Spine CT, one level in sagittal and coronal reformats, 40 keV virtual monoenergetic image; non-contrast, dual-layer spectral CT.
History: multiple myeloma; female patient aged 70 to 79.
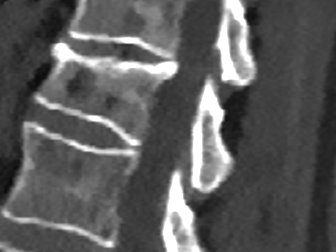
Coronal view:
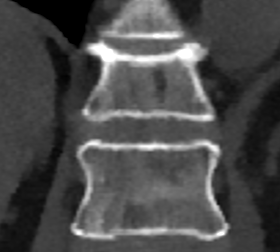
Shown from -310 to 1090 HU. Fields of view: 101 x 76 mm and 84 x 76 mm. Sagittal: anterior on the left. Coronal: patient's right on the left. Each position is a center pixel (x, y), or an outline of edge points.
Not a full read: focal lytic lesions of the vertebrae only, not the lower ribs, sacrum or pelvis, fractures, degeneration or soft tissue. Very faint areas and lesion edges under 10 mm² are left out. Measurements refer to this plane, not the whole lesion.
Region: thoracic and lumbar spine.
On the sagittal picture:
- Focal lytic lesion, 10 by 7 mm, at center (81, 82).
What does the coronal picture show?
- Focal lytic lesion, 9 by 4 mm, at center (159, 83).
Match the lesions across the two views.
Sagittal center (81, 82) matches coronal center (159, 83); AP 8 mm, transverse 4 mm, craniocaudal 9 mm.